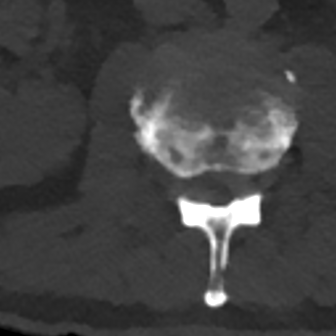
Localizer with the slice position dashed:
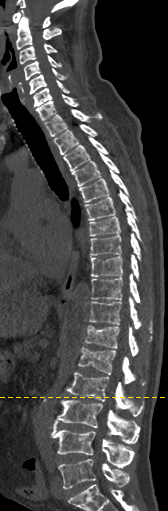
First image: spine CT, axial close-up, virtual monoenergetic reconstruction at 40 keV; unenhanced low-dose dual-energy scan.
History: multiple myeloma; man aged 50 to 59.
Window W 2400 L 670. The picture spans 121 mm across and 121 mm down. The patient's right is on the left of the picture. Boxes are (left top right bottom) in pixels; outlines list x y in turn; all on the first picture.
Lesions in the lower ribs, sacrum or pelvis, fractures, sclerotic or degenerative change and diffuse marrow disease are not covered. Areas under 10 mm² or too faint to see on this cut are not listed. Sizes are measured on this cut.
The slice passes through L2.
L2 lies at (131 98 294 305).
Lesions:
- Focal lytic lesion, 0.7 x 0.3 cm, at (168 145 180 162).
- Focal lytic lesion, 1.1 x 0.8 cm, at (205 137 228 163).